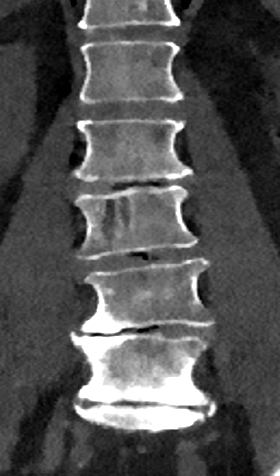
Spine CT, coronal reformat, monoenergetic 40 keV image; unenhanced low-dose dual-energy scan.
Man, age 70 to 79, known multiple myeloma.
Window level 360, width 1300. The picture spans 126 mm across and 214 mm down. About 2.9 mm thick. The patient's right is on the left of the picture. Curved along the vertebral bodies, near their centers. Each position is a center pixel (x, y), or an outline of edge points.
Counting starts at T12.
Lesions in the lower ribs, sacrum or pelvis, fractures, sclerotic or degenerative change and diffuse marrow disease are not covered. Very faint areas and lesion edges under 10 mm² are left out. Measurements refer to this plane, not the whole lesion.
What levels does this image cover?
The image shows T12 to L5.
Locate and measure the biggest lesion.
Osteolytic lesion, 15 x 11 mm, outline (108, 199) (112, 199) (114, 201) (114, 207) (122, 209) (122, 213) (127, 217) (122, 217) (119, 212) (114, 217) (114, 224) (112, 227) (108, 231) (102, 231) (102, 220) (106, 215) (106, 200).
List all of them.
Osteolytic lesion, 5 x 4 mm, at center (160, 134).
Osteolytic lesion, 15 x 11 mm, outline (108, 199) (112, 199) (114, 201) (114, 207) (122, 209) (122, 213) (127, 217) (122, 217) (119, 212) (114, 217) (114, 224) (112, 227) (108, 231) (102, 231) (102, 220) (106, 215) (106, 200).